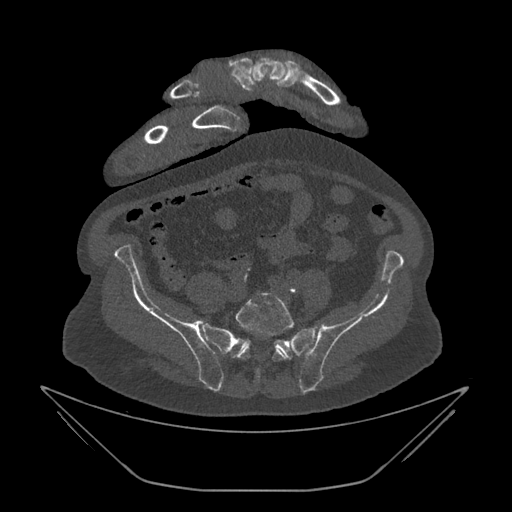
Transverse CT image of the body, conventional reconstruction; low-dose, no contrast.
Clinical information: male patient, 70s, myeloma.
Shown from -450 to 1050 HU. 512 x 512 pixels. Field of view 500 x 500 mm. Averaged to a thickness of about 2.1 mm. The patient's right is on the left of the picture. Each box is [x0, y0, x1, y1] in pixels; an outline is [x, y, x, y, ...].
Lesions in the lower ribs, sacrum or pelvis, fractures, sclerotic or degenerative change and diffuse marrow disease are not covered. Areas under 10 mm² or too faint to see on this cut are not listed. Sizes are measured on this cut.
Region: lumbar spine.
Findings:
12 mm focal lytic lesion, at [241, 312, 252, 321]. 23 mm focal lytic lesion, at [252, 295, 269, 314]. Focal lytic lesion, 6 mm, at [267, 295, 272, 299].
Total: three focal lytic lesions. The largest measures 23 mm.